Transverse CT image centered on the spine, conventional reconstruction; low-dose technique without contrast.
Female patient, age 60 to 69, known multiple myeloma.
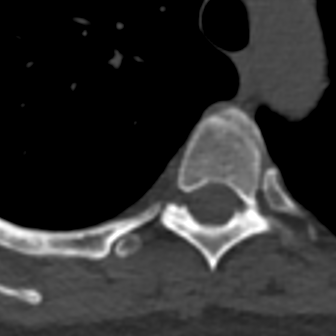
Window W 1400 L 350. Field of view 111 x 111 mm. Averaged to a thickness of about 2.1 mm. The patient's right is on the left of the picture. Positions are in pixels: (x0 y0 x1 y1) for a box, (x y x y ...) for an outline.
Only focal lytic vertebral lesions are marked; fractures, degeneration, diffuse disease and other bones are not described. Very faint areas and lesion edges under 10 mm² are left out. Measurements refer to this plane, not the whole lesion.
Thoracic spine.
Levels in the slice: T4 and T5.
Vertebra: (160 118 275 268).
Findings:
No lytic lesion is recorded on this cut.